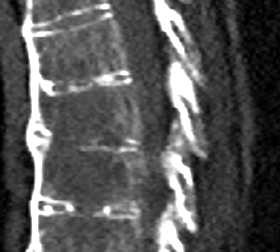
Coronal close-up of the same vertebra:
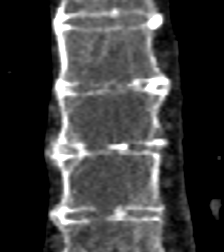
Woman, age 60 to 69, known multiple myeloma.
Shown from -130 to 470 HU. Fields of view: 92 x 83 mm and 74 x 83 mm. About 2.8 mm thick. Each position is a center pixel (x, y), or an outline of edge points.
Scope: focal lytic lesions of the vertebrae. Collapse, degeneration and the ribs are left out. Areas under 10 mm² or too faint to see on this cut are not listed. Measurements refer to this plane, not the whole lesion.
Sagittal and coronal CT close-ups of one vertebra, conventional reconstruction; low-dose technique without contrast.
The pictures show the thoracic spine.
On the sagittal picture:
28 by 19 mm osteolytic lesion, in 2 parts (size of the first), outline (53, 148) (104, 151) (113, 162) (125, 168) (125, 183) (115, 187) (99, 205) (79, 205) (64, 199) (43, 176) (46, 155) and outline (96, 89) (105, 93) (111, 101) (108, 127) (113, 138) (102, 141) (96, 136) (56, 137) (41, 117) (41, 96) (63, 97); about 40 HU inside.
Partly shown osteolytic lesion, at center (74, 234); about 50 HU inside.
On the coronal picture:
5 by 3 mm osteolytic lesion, at center (75, 6).
25 by 16 mm osteolytic lesion, in 2 parts (size of the first), outline (126, 93) (134, 93) (144, 102) (144, 118) (133, 130) (132, 137) (121, 141) (83, 140) (79, 129) (70, 121) (76, 107) (86, 97) (114, 97) and outline (98, 155) (111, 157) (121, 169) (127, 199) (120, 205) (101, 209) (76, 202) (70, 179) (82, 169) (83, 160) (93, 159); about 40 HU inside.
Partly shown osteolytic lesion, at center (100, 236); about 50 HU inside.